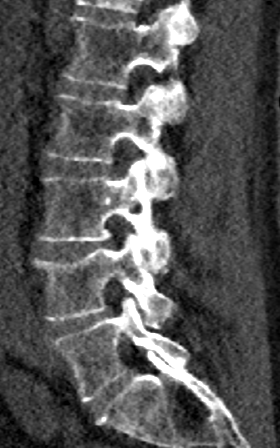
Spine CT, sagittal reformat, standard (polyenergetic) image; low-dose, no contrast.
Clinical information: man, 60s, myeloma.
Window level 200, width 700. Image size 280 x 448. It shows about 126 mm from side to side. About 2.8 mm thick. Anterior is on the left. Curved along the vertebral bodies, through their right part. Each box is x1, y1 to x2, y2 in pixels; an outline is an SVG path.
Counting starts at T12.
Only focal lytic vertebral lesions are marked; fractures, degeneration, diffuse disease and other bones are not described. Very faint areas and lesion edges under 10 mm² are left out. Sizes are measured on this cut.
The image shows T12 to L5.
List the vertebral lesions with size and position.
[{"label": "focal osteolytic lesion", "size": "1.9 x 1.2 cm", "location": "outline M111 32L115 33L110 36L111 38L117 37L124 40H135V42L131 44L132 49L127 62H121V59L113 58L111 56H101L95 52L112 43L107 40Z", "density": "about 10 HU inside"},
{"label": "focal osteolytic lesion", "size": "1.6 x 1.2 cm", "location": "x1=74 y1=125 x2=101 y2=156", "density": "about 30 HU inside"},
{"label": "focal osteolytic lesion", "size": "1.7 x 1.3 cm", "location": "outline M79 188L91 189L87 196L90 197V200L95 204L86 210L89 212L88 216H82L78 221H74L76 216L71 209L80 210L82 208L80 206L81 202L79 200L61 199H74L76 197L75 193L80 191Z", "density": "about 10 HU inside"},
{"label": "focal osteolytic lesion", "size": "1.2 x 0.5 cm", "location": "x1=79 y1=360 x2=92 y2=383"}]